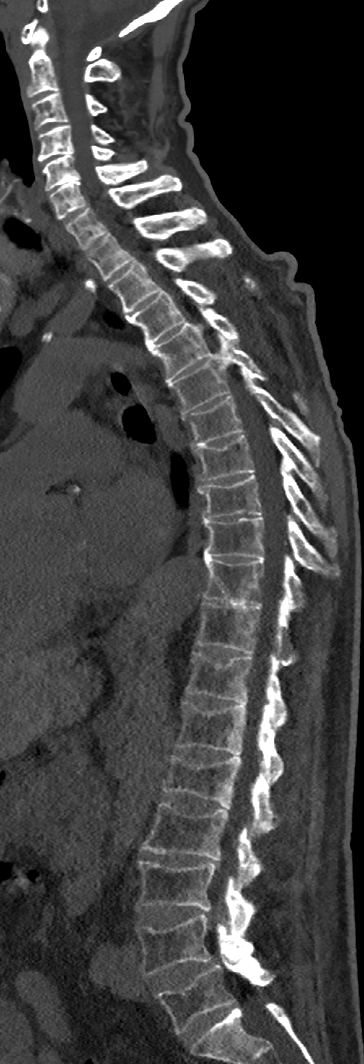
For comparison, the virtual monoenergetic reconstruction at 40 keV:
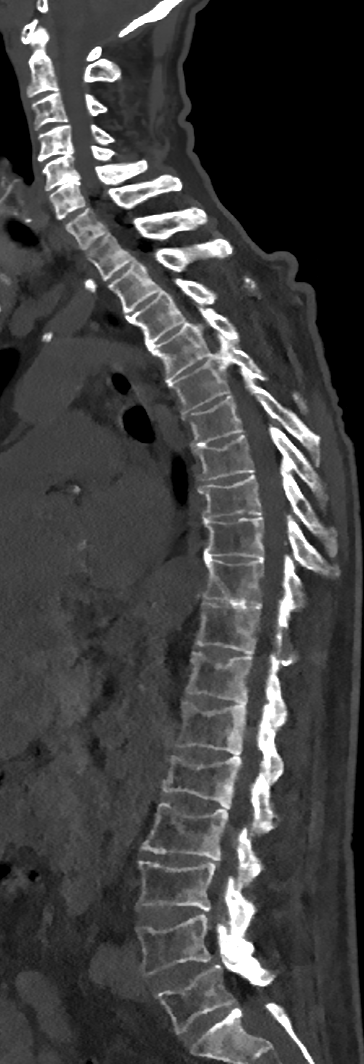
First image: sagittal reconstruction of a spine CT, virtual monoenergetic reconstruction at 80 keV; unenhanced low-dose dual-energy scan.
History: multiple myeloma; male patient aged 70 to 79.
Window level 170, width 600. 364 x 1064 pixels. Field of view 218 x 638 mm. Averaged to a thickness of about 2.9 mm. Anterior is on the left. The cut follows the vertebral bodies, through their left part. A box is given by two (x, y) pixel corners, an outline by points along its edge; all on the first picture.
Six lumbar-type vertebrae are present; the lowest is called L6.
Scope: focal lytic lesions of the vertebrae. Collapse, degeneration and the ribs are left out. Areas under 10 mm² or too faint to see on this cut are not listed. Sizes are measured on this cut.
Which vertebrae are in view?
Vertebrae in view: C1 to L6.
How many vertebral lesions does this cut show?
16 lytic lesions.
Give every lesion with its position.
- 8 x 5 mm lytic lesion, at (38, 101)-(50, 111).
- 6 x 4 mm lytic lesion, in 2 parts (size of the first), (54, 193)-(63, 200) and (64, 189)-(70, 196).
- 4 x 3 mm lytic lesion, at (89, 213)-(94, 218).
- 5 x 4 mm lytic lesion, at (98, 248)-(105, 255).
- 10 x 8 mm lytic lesion, at (141, 309)-(155, 323).
- 12 x 6 mm lytic lesion, at (162, 343)-(181, 353).
- 14 x 10 mm lytic lesion, at (210, 492)-(232, 508).
- 9 x 4 mm lytic lesion, at (233, 533)-(239, 547).
- 16 x 10 mm lytic lesion, at (216, 567)-(239, 590).
- 16 x 11 mm lytic lesion, outline (220, 624) (222, 624) (226, 629) (230, 630) (226, 632) (226, 639) (228, 642) (208, 640) (210, 634) (208, 631) (210, 630) (208, 626) (219, 626).
- 13 x 10 mm lytic lesion, at (199, 662)-(218, 679).
- 5 x 3 mm lytic lesion, at (208, 769)-(214, 774).
- 21 x 16 mm lytic lesion, outline (151, 869) (168, 873) (174, 878) (174, 883) (170, 890) (168, 888) (164, 890) (157, 887) (152, 891) (154, 893) (154, 896) (146, 898) (149, 892) (146, 890) (145, 884) (148, 876) (147, 873).
- 8 x 6 mm lytic lesion, at (143, 933)-(154, 944).
- 10 x 5 mm lytic lesion, at (165, 933)-(174, 948).
- 18 x 10 mm lytic lesion, outline (172, 995) (177, 995) (180, 998) (182, 1002) (183, 1012) (191, 1012) (185, 1020) (178, 1021) (176, 1019) (173, 1012) (173, 1008) (168, 1003) (168, 997).